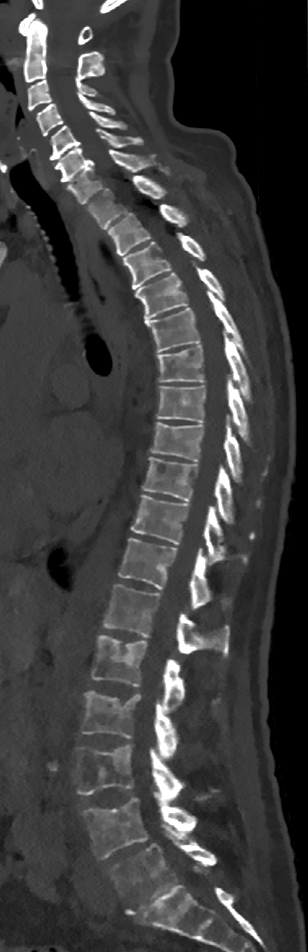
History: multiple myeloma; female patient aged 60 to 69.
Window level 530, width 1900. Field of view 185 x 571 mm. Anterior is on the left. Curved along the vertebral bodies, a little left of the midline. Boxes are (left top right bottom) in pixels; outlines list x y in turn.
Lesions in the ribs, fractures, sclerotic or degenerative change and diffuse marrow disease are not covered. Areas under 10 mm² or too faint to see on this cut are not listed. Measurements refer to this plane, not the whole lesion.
Sagittal reconstruction of a spine CT, virtual monoenergetic reconstruction at 40 keV; low-dose, no contrast.
The image shows C1 to L5.
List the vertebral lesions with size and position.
| Label | Size on this cut | Position |
|---|---|---|
| focal lytic lesion | 7 x 5 mm | (151 248 159 256) |
| focal lytic lesion | 8 x 6 mm | (165 364 175 376) |
| focal lytic lesion | 6 x 5 mm | (157 464 165 472) |
| focal lytic lesion | 7 x 3 mm | (211 534 216 544) |
| focal lytic lesion | 13 x 7 mm | (95 657 109 676) |
| focal lytic lesion | 8 x 6 mm | (95 715 105 724) |
| focal lytic lesion | 32 x 19 mm | outline (87 752 94 757 99 755 109 756 112 760 114 770 129 777 130 781 122 783 113 778 112 781 107 782 108 771 103 764 98 764 96 766 97 777 95 784 90 784 88 781 84 782 82 779 82 771 85 768 82 766 82 759) |
| focal lytic lesion | 5 x 4 mm | (87 813 93 820) |
| focal lytic lesion | 7 x 5 mm | (117 813 127 820) |
| focal lytic lesion | 5 x 4 mm | (138 866 144 872) |